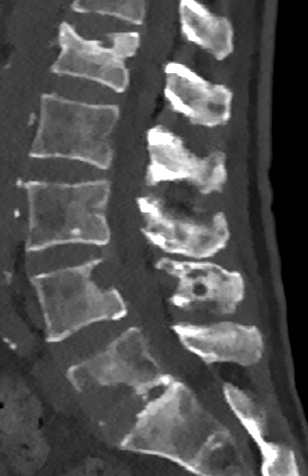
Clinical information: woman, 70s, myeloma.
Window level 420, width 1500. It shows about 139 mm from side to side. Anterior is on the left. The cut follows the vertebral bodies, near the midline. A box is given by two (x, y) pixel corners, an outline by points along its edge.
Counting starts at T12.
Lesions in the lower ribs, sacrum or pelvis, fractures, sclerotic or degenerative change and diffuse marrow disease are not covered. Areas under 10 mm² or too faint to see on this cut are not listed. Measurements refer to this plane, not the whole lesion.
Spine CT, sagittal reformat, virtual monoenergetic reconstruction at 40 keV; low-dose technique without contrast.
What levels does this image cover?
Levels shown: T12 to L5.
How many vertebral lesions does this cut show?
Five lytic lesions.
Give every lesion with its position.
- 13 mm lytic lesion, at (37, 207)-(64, 228).
- 4 mm lytic lesion, at (43, 286)-(50, 293).
- 12 mm lytic lesion, at (90, 263)-(111, 288).
- 23 mm lytic lesion, at (82, 376)-(132, 403).
- 19 mm lytic lesion, outline (131, 340) (139, 343) (141, 354) (152, 363) (154, 371) (145, 368) (135, 368) (134, 361) (128, 359) (128, 356) (120, 351) (122, 349) (121, 344) (124, 343) (124, 347) (128, 349).